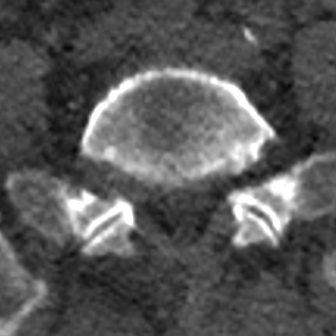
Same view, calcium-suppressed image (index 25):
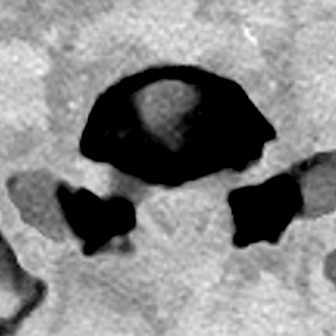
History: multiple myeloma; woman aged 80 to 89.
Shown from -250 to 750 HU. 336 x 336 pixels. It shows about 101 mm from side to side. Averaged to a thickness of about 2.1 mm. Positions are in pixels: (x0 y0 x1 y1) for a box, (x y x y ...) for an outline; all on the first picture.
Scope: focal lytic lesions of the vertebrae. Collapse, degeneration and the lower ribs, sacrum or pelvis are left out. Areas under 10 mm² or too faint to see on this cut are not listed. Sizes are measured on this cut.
First image: axial CT slice, enlarged on the vertebra, conventional image; non-contrast, dual-layer spectral CT.
Lumbar spine.
This is L5.
Vertebra: (83 68 277 254).
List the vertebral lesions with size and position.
No lytic lesion is recorded on this cut.